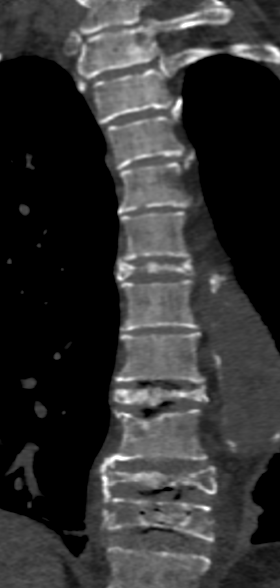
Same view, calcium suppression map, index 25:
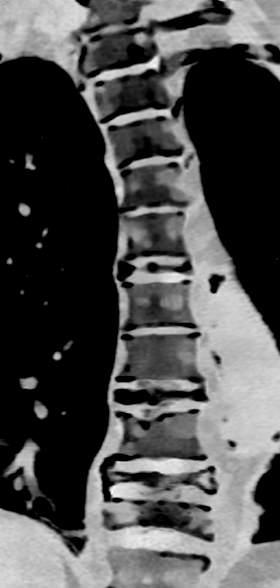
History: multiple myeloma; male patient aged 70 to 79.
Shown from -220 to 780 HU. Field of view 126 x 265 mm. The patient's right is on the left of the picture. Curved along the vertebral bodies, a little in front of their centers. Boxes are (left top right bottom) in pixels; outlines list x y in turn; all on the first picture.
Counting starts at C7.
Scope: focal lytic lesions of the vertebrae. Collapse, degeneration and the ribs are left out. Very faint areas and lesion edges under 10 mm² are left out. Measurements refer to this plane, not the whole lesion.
First image: spine CT, coronal reformat, conventional reconstruction; low-dose technique without contrast.
Vertebrae in view: C7 to L1.
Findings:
| Label | Size on this cut | Position |
|---|---|---|
| lytic lesion | 6 by 5 mm | (135 32 146 44) |
| lytic lesion | 4 by 3 mm | (131 183 140 190) |
| lytic lesion | 11 by 8 mm | (156 170 179 187) |
| lytic lesion | 7 by 5 mm | (130 228 142 241) |
| lytic lesion | 6 by 4 mm | (135 426 145 436) |
| lytic lesion | 7 by 5 mm | (198 473 213 486) |
| lytic lesion | 9 by 7 mm | (187 509 203 527) |
| lytic lesion | 6 by 5 mm | (141 572 153 583) |
| lytic lesion | partly shown | (163 571 196 587) |